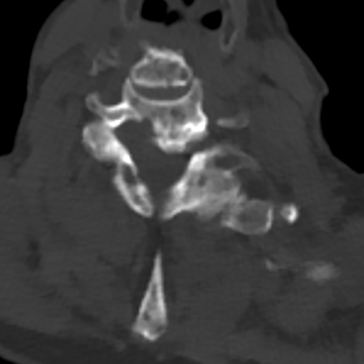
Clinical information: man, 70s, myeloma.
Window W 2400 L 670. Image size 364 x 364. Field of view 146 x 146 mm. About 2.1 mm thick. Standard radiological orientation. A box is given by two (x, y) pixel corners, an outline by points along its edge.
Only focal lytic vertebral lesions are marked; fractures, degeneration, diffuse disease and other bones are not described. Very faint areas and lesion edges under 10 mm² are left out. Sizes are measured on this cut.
Axial CT of the spine, zoomed in, 40 keV virtual monoenergetic image; non-contrast, dual-layer spectral CT.
Cervical and thoracic spine.
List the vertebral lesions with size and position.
Lytic lesion, 7 by 5 mm, at (216, 156)-(233, 168).
Summary: one lytic lesion.